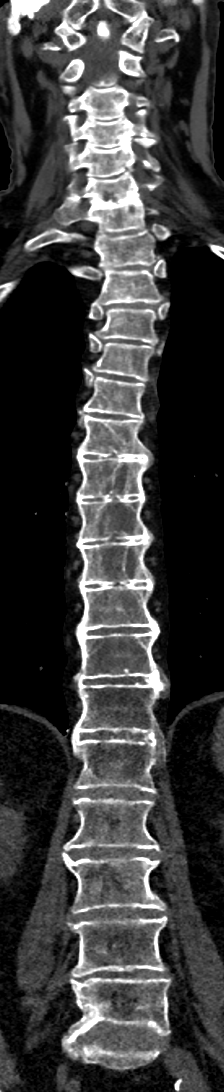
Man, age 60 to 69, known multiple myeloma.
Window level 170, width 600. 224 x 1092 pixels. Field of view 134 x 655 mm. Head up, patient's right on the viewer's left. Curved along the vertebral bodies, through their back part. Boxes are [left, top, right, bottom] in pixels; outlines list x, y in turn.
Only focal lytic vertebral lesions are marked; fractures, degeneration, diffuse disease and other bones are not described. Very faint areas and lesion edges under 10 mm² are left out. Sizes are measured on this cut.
Coronal reconstruction of a spine CT, conventional image; low-dose, no contrast.
Vertebrae in view: C1 to L5.
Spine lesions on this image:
| Label | Size on this cut | Position |
|---|---|---|
| osteolytic lesion | 0.7 x 0.5 cm | [103, 192, 113, 200] |
| osteolytic lesion | 1.0 x 0.5 cm | [133, 354, 140, 370] |
| osteolytic lesion | 2.3 x 1.8 cm | seen as 4 separate areas, of which the first was measured, outline [117, 503, 121, 503, 126, 507, 127, 510, 131, 510, 134, 513, 132, 516, 134, 521, 132, 523, 132, 533, 125, 532, 123, 530, 109, 530, 112, 516, 110, 514, 103, 514, 103, 512, 107, 510, 105, 507, 108, 504, 114, 505], [102, 465, 127, 493], [102, 462, 110, 475] and [97, 520, 103, 534] |
| osteolytic lesion | 2.1 x 1.4 cm | seen as 2 separate areas, of which the first was measured, outline [115, 546, 122, 546, 124, 548, 121, 555, 121, 569, 123, 572, 117, 578, 110, 578, 109, 576, 102, 573, 101, 552, 104, 549, 112, 548] and [125, 549, 134, 577] |
| osteolytic lesion | 3.8 x 2.3 cm | outline [107, 637, 136, 639, 144, 649, 144, 655, 147, 658, 142, 664, 142, 670, 131, 672, 121, 663, 117, 673, 115, 668, 111, 667, 109, 672, 98, 671, 93, 675, 88, 675, 87, 669, 93, 665, 93, 660, 90, 657, 100, 647, 93, 645, 96, 640] |
| osteolytic lesion | 4.4 x 2.4 cm | outline [102, 688, 137, 688, 142, 691, 148, 689, 149, 693, 145, 698, 143, 694, 140, 698, 149, 717, 149, 726, 147, 728, 123, 726, 122, 718, 116, 718, 113, 713, 119, 711, 120, 707, 111, 701, 103, 703, 100, 716, 94, 696, 96, 692, 86, 690, 98, 689, 99, 691] |
| osteolytic lesion | 3.8 x 2.3 cm | outline [98, 743, 101, 747, 103, 743, 111, 743, 113, 749, 115, 745, 123, 744, 146, 745, 150, 757, 148, 760, 146, 757, 142, 775, 137, 776, 137, 782, 133, 782, 130, 778, 121, 779, 119, 776, 117, 779, 107, 776, 101, 778, 94, 774, 93, 768, 88, 766, 88, 758, 91, 754, 88, 746] |